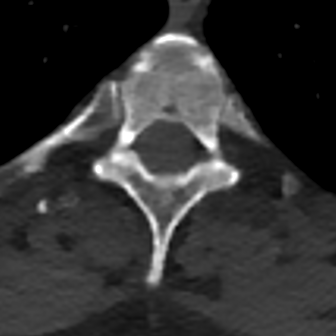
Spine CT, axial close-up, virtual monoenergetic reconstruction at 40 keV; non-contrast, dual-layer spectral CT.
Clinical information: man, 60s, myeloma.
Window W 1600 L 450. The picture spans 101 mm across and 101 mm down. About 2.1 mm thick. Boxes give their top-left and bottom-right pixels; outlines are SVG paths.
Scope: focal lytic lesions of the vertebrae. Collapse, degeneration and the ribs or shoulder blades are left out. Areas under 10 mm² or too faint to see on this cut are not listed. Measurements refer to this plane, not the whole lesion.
Thoracic spine.
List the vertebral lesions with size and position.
No focal lytic lesion is marked on this image.